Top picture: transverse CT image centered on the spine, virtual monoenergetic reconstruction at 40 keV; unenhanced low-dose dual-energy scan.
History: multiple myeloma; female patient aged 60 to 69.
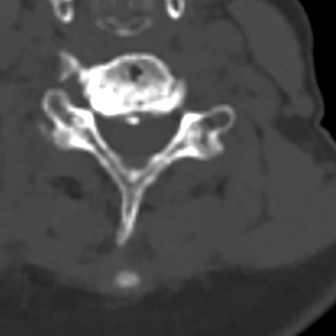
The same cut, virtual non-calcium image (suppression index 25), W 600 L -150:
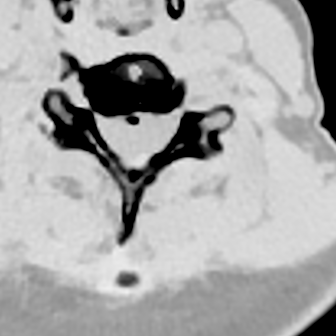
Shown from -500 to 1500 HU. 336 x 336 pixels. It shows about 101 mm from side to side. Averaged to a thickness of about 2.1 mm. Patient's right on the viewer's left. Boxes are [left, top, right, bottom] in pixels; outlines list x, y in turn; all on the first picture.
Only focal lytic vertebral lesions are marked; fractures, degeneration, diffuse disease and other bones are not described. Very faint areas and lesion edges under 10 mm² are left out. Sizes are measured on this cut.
Region: cervical spine.
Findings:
Osteolytic lesion, 0.5 x 0.4 cm, at [129, 66, 141, 81].
Total: one osteolytic lesion.